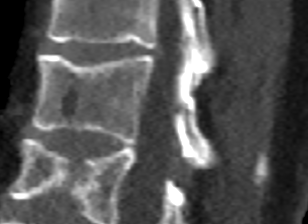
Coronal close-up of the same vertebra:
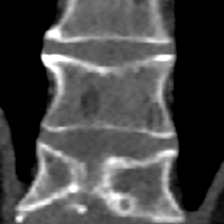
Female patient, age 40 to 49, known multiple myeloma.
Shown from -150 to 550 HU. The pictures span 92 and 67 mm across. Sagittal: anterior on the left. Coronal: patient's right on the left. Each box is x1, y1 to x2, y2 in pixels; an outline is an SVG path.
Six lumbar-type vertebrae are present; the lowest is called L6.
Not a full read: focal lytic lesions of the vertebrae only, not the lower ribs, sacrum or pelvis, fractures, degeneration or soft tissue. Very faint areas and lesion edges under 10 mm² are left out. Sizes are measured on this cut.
Spine CT, one level in sagittal and coronal reformats, virtual monoenergetic reconstruction at 80 keV; low-dose technique without contrast.
Region: thoracic and lumbar spine.
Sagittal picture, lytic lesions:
Focal osteolytic lesion, 1.0 x 0.5 cm, at x1=60 y1=86 x2=77 y2=119.
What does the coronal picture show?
Focal osteolytic lesion, 0.9 x 0.6 cm, at x1=81 y1=86 x2=99 y2=116.
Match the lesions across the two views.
Sagittal x1=60 y1=86 x2=77 y2=119 matches coronal x1=81 y1=86 x2=99 y2=116; AP 5 mm, transverse 6 mm, craniocaudal 10 mm.